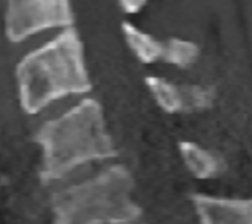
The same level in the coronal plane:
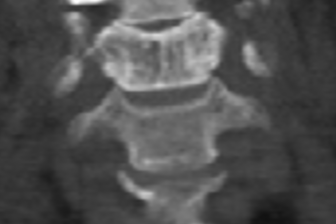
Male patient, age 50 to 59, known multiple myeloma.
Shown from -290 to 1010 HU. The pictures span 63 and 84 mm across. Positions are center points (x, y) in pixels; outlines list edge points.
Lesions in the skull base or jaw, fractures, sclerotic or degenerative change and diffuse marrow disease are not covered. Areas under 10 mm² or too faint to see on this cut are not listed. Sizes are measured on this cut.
Two enlarged CT reformats of a vertebra, sagittal then coronal, conventional image; non-contrast, dual-layer spectral CT.
Cervical spine.
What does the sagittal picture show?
5 x 4 mm osteolytic lesion, at center (38, 85).
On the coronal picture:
No lytic lesion is recorded on this cut.